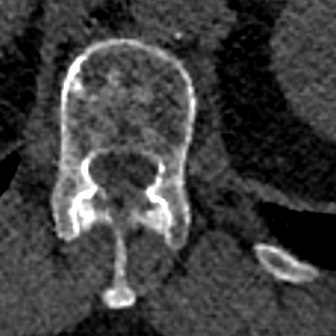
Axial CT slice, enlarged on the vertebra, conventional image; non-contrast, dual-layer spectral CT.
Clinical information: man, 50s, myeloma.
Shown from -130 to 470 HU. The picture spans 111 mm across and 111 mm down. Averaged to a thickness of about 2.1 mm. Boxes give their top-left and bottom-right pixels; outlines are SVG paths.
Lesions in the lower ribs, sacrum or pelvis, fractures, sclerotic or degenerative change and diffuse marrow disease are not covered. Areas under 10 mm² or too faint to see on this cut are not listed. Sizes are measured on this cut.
The slice lies in the thoracic and lumbar spine.
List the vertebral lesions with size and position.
Focal lytic lesion, 10 by 6 mm, at x1=70 y1=128 x2=90 y2=155. 14 by 10 mm focal lytic lesion, seen as 2 separate areas, of which the first was measured, x1=82 y1=54 x2=117 y2=91 and x1=121 y1=70 x2=140 y2=87. Focal lytic lesion, 19 by 11 mm, outline M159 88L169 93L175 102V105L172 104L165 111L179 136L174 142L168 141L159 131L157 121L149 122L150 114L144 110L156 96Z.
In all, three focal lytic lesions on this image. The largest measures 19 by 11 mm.